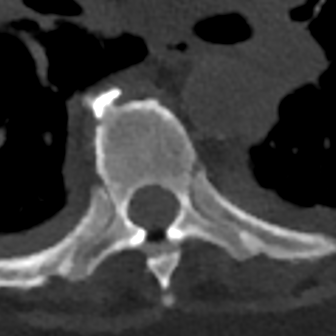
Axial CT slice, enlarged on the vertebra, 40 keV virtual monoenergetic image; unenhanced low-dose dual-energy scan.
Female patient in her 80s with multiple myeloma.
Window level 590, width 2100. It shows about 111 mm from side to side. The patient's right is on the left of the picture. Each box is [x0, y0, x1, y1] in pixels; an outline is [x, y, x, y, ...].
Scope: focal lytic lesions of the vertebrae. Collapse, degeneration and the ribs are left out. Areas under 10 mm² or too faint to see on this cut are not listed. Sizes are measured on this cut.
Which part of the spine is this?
The slice lies in the thoracic spine.
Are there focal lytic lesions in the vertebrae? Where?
No lytic lesion was outlined on this cut.